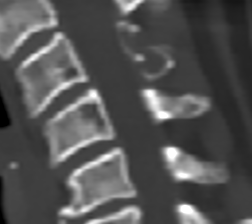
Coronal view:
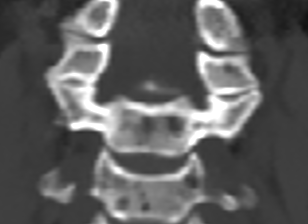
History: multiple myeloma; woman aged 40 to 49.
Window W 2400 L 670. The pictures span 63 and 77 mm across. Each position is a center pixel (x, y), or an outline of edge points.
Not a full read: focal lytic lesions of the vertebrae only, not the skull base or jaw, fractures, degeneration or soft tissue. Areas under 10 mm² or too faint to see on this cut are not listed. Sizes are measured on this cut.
Spine CT, one level in sagittal and coronal reformats, 40 keV virtual monoenergetic image; non-contrast, dual-layer spectral CT.
The pictures show the cervical spine.
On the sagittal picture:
- Osteolytic lesion, 0.7 x 0.4 cm, at center (93, 115).
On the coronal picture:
- Osteolytic lesion, 0.4 x 0.3 cm, at center (176, 123).
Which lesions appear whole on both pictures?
The lesion at center (93, 115) (sagittal) is the one at center (176, 123) (coronal): 6 mm front to back, 4 mm side to side, 6 mm tall.